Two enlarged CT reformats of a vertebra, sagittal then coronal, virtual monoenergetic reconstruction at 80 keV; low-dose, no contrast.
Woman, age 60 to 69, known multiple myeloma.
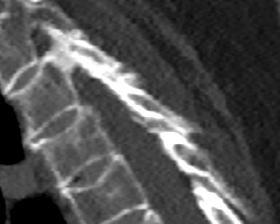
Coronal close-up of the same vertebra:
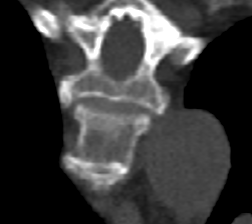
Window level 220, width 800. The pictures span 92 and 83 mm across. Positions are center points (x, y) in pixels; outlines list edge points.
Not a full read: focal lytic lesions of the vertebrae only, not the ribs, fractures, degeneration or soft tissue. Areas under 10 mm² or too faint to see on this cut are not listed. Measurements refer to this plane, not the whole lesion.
Thoracic spine.
The pictures are centered on T4. Neighbors in view: T2, T3, T5 and T6.
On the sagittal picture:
- Lytic lesion, partly visible, at center (12, 24).
- Lytic lesion, partly visible, at center (9, 67).
- Lytic lesion, 5 by 3 mm, at center (42, 13).
- Lytic lesion, 11 by 8 mm, at center (64, 158).
- Lytic lesion, partly visible, at center (89, 208).
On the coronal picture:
- Lytic lesion, 13 by 6 mm, seen as 2 separate areas, of which the first was measured, outline (124, 127) (131, 127) (133, 130) (131, 139) (127, 143) (128, 150) (107, 158) (105, 153) (110, 150) (108, 147) (117, 142) and center (93, 142).